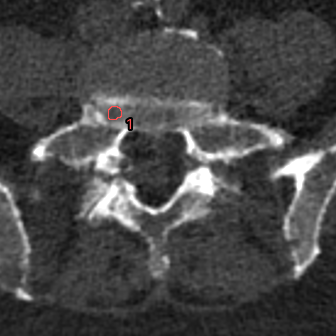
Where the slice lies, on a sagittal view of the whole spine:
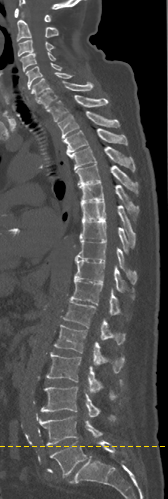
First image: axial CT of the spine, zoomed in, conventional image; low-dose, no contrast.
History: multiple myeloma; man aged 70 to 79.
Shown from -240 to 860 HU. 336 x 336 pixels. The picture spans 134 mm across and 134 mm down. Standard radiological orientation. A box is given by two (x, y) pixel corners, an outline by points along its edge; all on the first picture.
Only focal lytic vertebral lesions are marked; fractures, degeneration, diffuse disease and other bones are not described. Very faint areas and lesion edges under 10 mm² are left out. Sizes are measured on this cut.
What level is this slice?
The slice passes through L5.
L5 lies at (31, 95)-(288, 277).
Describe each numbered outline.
1. 0.5 x 0.5 cm lytic lesion, at (109, 107)-(120, 118).